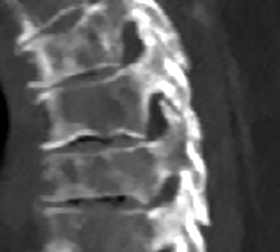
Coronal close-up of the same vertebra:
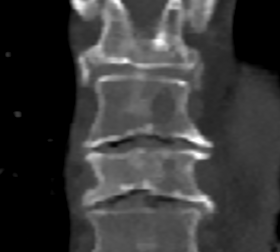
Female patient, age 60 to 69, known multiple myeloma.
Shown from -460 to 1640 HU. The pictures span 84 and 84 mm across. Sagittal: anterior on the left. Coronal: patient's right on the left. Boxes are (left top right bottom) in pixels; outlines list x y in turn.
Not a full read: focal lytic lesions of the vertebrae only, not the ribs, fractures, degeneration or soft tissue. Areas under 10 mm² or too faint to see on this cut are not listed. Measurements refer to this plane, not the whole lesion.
Sagittal and coronal CT close-ups of one vertebra, virtual monoenergetic reconstruction at 40 keV; non-contrast, dual-layer spectral CT.
The pictures show the thoracic spine.
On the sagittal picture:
Lytic lesion, 10 mm, outline (89 32 96 36 100 48 87 55 99 60 79 62 76 50 91 47).
Lytic lesion, 12 mm, outline (104 91 121 105 125 115 121 120 108 121 102 128 92 128 88 119 95 116 100 106 98 100).
Lytic lesion, 7 mm, seen as 2 separate areas, of which the first was measured, (62 160 77 182) and (94 156 107 166).
Lytic lesion, partly visible, at (78 218 105 251).
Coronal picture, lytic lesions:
Lytic lesion, 11 mm, at (153 91 174 126).
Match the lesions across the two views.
Sagittal (88 91 125 128) matches coronal (153 91 174 126); AP 11 mm, transverse 6 mm, craniocaudal 11 mm.